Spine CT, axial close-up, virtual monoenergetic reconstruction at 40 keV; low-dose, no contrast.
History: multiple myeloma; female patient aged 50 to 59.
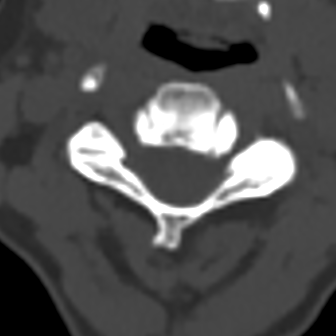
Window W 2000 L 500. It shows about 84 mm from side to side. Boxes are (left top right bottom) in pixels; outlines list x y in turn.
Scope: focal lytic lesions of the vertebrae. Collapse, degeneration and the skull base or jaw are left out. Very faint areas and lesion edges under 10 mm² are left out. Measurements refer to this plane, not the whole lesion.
Region: cervical spine.
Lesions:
No lytic lesion is recorded on this cut.